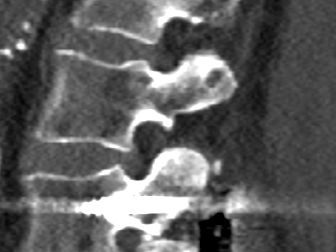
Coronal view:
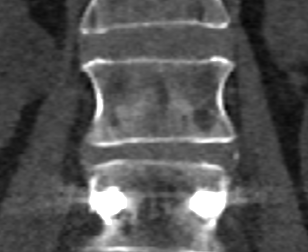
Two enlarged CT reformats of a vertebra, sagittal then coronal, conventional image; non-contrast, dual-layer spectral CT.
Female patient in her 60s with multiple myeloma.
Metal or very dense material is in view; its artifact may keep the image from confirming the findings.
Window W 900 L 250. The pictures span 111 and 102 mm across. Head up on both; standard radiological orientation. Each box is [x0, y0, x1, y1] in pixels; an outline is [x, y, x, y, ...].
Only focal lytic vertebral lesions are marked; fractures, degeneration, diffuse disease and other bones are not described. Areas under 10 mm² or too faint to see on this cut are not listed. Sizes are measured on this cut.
Lumbar spine.
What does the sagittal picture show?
- 5 x 3 mm osteolytic lesion, at [59, 122, 69, 134].
- 11 x 8 mm osteolytic lesion, at [99, 108, 126, 137].
- Partly shown osteolytic lesion, at [79, 235, 92, 251].
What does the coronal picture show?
- 10 x 7 mm osteolytic lesion, at [193, 101, 215, 131].
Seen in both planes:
The lesion at [99, 108, 126, 137] (sagittal) is the one at [193, 101, 215, 131] (coronal): 9 mm front to back, 7 mm side to side, 10 mm tall.